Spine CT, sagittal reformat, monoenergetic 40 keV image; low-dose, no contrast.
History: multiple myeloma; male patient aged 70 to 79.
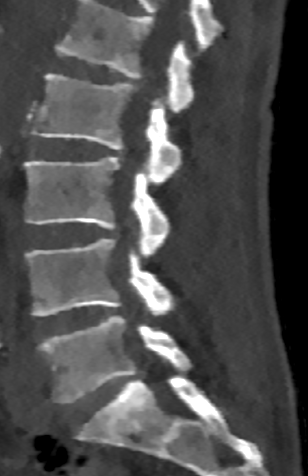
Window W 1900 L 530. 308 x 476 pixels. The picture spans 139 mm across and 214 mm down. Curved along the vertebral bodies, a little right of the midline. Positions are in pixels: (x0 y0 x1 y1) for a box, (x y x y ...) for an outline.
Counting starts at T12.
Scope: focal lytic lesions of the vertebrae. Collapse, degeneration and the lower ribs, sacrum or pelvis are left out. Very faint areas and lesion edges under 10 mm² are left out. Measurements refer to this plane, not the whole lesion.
Vertebrae in view: T12 to L5.
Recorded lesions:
| Label | Size on this cut | Position |
|---|---|---|
| focal osteolytic lesion | 6 mm | (94 29 106 39) |